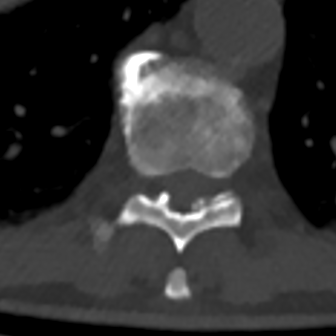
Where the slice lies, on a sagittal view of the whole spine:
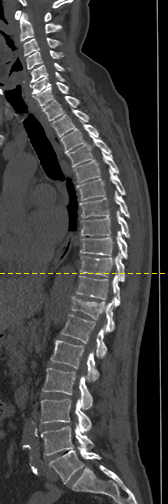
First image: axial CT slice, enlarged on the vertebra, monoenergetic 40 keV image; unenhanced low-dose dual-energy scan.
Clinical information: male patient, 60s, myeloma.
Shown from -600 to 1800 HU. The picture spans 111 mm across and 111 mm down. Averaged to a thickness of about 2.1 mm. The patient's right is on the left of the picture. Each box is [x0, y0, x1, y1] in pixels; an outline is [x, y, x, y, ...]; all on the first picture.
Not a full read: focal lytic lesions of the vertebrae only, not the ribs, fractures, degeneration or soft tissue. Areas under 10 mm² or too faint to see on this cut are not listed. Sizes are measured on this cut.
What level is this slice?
Levels in the slice: T9 and T10.
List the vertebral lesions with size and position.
No focal lytic lesion is marked on this image.